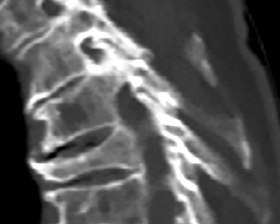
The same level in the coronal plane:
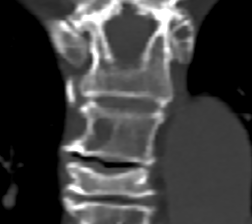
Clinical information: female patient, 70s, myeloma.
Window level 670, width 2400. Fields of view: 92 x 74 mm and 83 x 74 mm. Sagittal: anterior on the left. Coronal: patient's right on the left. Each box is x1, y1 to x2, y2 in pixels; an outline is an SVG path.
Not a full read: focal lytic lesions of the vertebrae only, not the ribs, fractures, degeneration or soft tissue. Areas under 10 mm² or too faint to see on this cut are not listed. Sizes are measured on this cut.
Spine CT, one level in sagittal and coronal reformats, monoenergetic 40 keV image; low-dose, no contrast.
Thoracic spine.
The pictures are centered on T5. Neighbors in view: T3, T4, T6 and T7.
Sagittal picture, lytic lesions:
10 mm lytic lesion, at x1=60 y1=103 x2=86 y2=131.
8 mm lytic lesion, at x1=98 y1=191 x2=111 y2=213.
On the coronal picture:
12 mm lytic lesion, at x1=86 y1=119 x2=112 y2=150.
Partly shown lytic lesion, at x1=122 y1=210 x2=142 y2=223.
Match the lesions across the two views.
The lesion at x1=60 y1=103 x2=86 y2=131 (sagittal) is the one at x1=86 y1=119 x2=112 y2=150 (coronal): 9 mm front to back, 9 mm side to side, 10 mm tall.